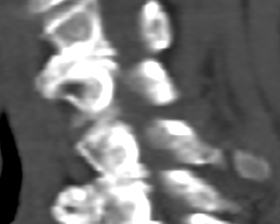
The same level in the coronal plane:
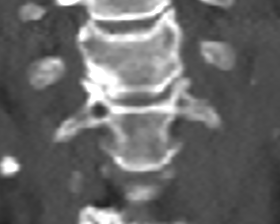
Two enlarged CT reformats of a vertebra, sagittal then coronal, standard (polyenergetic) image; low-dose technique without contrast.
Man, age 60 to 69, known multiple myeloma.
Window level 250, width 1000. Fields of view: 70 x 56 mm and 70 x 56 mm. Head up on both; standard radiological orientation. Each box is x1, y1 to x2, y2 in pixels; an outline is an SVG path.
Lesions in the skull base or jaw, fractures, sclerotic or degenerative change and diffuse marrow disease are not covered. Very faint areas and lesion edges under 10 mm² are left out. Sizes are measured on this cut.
Region: cervical spine.
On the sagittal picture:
Osteolytic lesion, 5 by 3 mm, at x1=62 y1=82 x2=81 y2=94.
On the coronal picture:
Osteolytic lesion, 7 by 5 mm, at x1=121 y1=114 x2=147 y2=134.